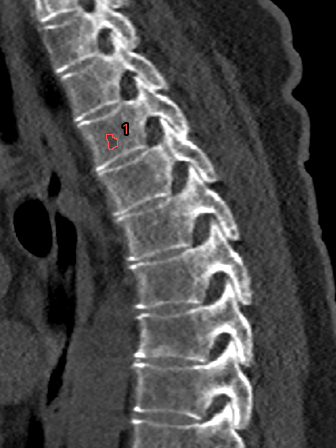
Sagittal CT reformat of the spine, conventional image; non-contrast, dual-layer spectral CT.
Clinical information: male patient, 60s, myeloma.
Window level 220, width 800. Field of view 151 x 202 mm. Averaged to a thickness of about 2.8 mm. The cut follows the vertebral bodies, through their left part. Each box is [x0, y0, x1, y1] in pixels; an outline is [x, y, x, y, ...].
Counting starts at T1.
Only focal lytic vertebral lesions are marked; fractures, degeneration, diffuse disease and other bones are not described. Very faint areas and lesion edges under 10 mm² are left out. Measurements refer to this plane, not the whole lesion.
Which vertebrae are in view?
Vertebrae in view: T1 to T10.
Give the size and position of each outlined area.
1. 6 x 4 mm focal osteolytic lesion, at [107, 135, 116, 148].